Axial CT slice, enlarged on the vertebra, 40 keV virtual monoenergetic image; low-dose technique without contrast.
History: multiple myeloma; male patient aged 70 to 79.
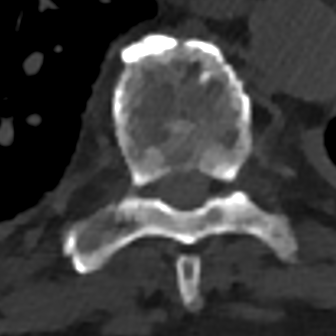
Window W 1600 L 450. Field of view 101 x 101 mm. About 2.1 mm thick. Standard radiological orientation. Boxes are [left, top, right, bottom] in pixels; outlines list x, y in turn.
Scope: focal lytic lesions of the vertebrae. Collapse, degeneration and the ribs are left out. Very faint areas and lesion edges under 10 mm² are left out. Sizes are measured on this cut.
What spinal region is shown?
Thoracic spine.
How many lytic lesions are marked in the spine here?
One focal osteolytic lesion.
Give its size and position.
- Focal osteolytic lesion, 0.6 x 0.5 cm, at [220, 130, 238, 148].